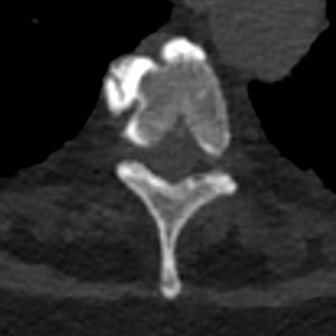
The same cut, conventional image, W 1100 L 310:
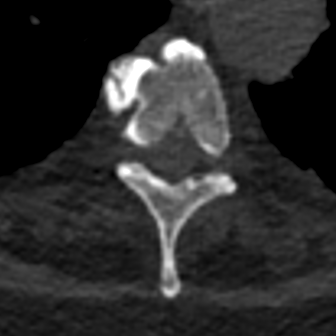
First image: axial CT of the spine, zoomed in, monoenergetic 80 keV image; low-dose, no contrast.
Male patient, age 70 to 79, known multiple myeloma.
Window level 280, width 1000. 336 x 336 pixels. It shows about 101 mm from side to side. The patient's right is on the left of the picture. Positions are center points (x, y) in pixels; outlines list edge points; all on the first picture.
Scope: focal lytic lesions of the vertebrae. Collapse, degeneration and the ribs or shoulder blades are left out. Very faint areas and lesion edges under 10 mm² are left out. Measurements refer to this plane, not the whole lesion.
Thoracic spine.
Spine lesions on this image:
No focal lytic lesion is marked on this image.